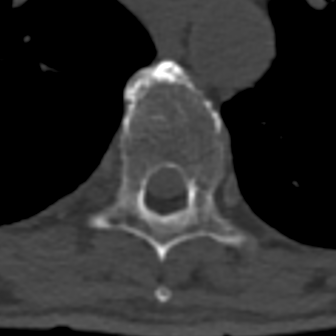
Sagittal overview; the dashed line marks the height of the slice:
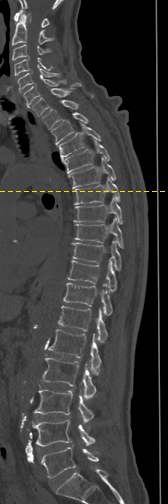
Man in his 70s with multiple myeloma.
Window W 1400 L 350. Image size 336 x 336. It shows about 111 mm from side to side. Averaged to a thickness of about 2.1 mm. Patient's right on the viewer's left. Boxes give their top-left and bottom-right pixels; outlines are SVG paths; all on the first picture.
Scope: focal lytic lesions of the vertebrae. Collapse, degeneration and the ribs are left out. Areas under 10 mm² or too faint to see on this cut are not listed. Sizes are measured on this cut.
Top picture: axial CT of the spine, zoomed in, conventional reconstruction; non-contrast, dual-layer spectral CT.
The slice passes through T6.
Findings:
No lytic lesion was outlined on this cut.